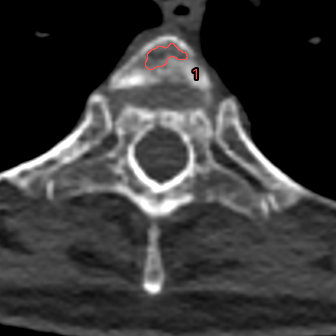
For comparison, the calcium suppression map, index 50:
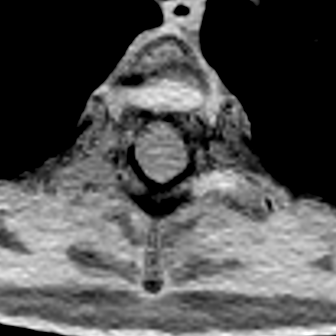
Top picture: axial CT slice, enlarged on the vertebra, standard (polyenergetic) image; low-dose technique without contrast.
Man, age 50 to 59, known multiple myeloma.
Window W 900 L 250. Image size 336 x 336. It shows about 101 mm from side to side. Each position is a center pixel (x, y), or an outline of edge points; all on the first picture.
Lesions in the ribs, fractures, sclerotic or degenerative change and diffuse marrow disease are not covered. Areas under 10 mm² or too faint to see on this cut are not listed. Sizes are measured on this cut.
Thoracic spine.
Levels in the slice: T4 and T5.
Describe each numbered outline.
1. 1.2 x 0.6 cm focal osteolytic lesion, outline (171, 44) (184, 53) (185, 58) (170, 55) (161, 65) (152, 68) (146, 65) (148, 54) (152, 50) (158, 47) (165, 49).